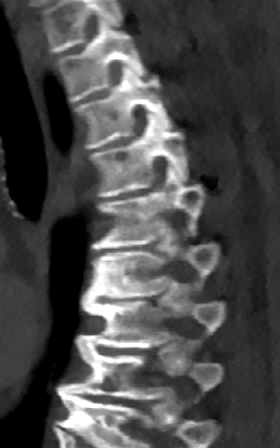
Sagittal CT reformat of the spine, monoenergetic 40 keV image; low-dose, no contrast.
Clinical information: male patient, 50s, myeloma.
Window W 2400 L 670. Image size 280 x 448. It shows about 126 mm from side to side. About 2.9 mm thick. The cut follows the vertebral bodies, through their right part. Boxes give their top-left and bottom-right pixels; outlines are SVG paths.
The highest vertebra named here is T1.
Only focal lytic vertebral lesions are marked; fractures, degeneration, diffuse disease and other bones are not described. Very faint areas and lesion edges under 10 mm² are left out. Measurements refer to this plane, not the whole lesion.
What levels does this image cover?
Levels shown: T1 to T10.
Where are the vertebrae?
T1: x1=42 y1=0 x2=123 y2=53
T2: x1=58 y1=19 x2=145 y2=101
T3: x1=75 y1=67 x2=171 y2=147
T4: x1=92 y1=115 x2=188 y2=195
T5: x1=94 y1=167 x2=204 y2=249
T6: x1=87 y1=243 x2=219 y2=297
T7: x1=83 y1=294 x2=225 y2=348
T8: x1=63 y1=336 x2=223 y2=398
T9: x1=57 y1=388 x2=221 y2=447
T10: x1=55 y1=429 x2=76 y2=447
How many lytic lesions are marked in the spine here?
Three osteolytic lesions.
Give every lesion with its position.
- Osteolytic lesion, 12 by 7 mm, outline M60 7H64L63 19L70 23L66 33L59 31L55 25V20L51 17L53 11Z.
- Osteolytic lesion, 5 by 3 mm, at x1=116 y1=152 x2=126 y2=159.
- Osteolytic lesion, 7 by 5 mm, at x1=101 y1=379 x2=115 y2=390.